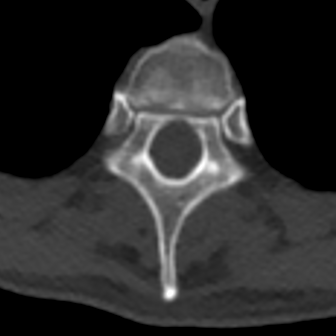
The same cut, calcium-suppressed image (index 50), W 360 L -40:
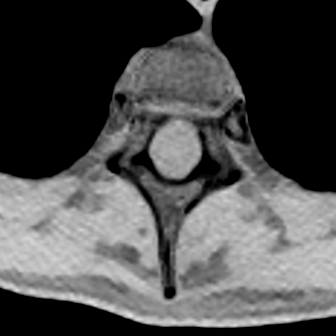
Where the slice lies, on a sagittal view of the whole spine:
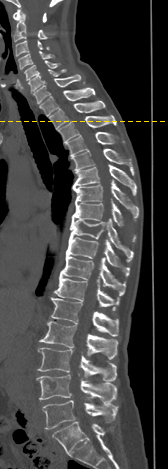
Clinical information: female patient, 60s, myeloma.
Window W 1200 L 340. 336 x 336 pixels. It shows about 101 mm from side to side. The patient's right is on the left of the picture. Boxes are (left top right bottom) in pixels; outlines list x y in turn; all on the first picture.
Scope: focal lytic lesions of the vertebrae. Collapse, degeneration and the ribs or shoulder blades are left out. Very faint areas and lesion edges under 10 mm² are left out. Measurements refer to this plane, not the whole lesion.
Top picture: transverse CT image centered on the spine, 80 keV virtual monoenergetic image; unenhanced low-dose dual-energy scan.
The slice cuts parts of T2 and T3.
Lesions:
No lytic lesion was outlined on this cut.